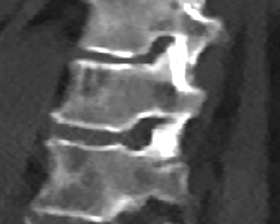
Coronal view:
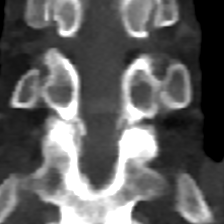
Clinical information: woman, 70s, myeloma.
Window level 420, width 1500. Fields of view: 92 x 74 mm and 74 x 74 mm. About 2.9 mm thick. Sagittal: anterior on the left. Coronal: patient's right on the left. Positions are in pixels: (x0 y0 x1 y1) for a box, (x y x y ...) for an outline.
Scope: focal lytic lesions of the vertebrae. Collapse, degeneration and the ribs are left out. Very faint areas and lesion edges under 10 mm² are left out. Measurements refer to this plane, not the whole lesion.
Two enlarged CT reformats of a vertebra, sagittal then coronal, monoenergetic 40 keV image; low-dose technique without contrast.
Region: thoracic spine.
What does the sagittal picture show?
| Finding | Size | Location |
|---|---|---|
| focal lytic lesion | 4 by 3 mm | (96 70 107 82) |
| focal lytic lesion | 10 by 7 mm | (155 82 178 108) |
| focal lytic lesion | 7 by 4 mm | (72 147 85 168) |
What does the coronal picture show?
| Label | Size on this cut | Position |
|---|---|---|
| focal lytic lesion | 9 by 7 mm | (131 81 153 105) |
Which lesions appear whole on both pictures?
Sagittal (155 82 178 108) matches coronal (131 81 153 105); AP 8 mm, transverse 7 mm, craniocaudal 9 mm.